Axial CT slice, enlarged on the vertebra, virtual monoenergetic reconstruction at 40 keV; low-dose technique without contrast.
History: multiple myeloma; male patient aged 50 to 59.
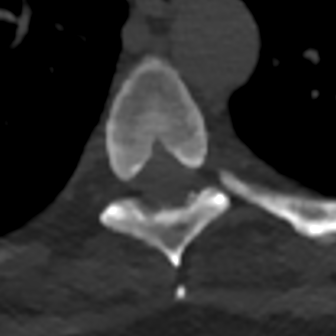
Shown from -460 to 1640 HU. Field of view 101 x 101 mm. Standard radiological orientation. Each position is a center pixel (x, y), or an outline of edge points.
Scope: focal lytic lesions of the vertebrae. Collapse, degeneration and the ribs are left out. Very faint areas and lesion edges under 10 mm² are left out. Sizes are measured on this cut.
Region: thoracic spine.
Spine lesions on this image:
Osteolytic lesion, 5 mm, at center (158, 148).